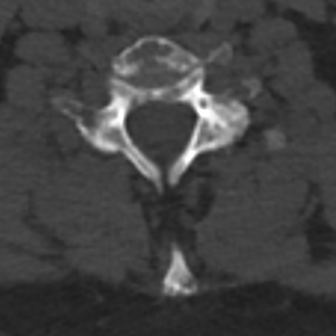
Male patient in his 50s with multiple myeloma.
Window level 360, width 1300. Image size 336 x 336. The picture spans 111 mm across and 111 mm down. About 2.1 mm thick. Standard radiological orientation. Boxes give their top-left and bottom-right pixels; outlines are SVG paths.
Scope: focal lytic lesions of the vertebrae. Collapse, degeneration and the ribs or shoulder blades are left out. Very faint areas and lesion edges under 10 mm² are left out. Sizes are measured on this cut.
Transverse CT image centered on the spine, conventional image; non-contrast, dual-layer spectral CT.
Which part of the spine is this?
Cervical and thoracic spine.
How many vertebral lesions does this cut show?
One lytic lesion.
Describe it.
- Lytic lesion, 13 x 8 mm, at x1=129 y1=41 x2=166 y2=67; attenuation near 80 HU.